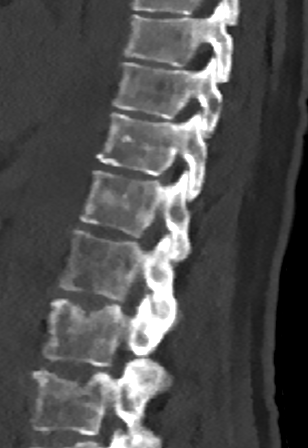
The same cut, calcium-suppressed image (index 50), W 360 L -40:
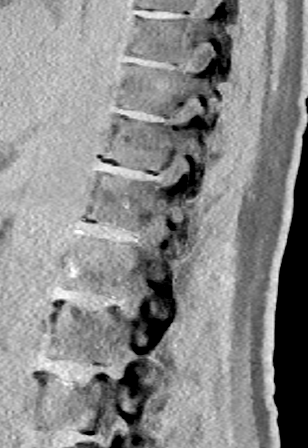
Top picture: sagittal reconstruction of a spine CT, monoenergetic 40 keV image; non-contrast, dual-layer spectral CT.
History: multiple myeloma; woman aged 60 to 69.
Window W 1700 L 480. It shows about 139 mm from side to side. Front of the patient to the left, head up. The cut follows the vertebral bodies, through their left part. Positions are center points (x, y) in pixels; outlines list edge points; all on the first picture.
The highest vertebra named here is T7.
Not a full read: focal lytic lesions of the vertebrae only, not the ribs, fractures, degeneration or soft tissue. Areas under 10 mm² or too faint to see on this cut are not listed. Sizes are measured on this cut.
The image shows T7 to L3.
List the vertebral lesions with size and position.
5 mm osteolytic lesion, at center (159, 85). 10 mm osteolytic lesion, at center (82, 280). Osteolytic lesion, 7 mm, at center (86, 247). 8 mm osteolytic lesion, at center (62, 323). 8 mm osteolytic lesion, at center (51, 411).
In all, five osteolytic lesions on this image. Largest: 10 mm.